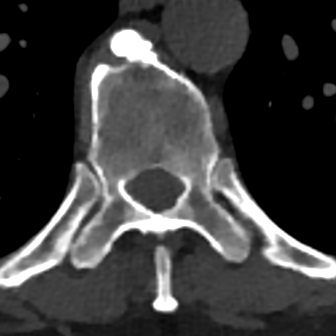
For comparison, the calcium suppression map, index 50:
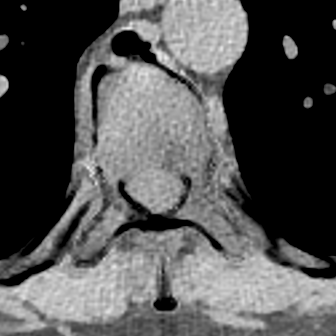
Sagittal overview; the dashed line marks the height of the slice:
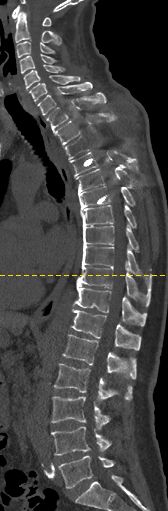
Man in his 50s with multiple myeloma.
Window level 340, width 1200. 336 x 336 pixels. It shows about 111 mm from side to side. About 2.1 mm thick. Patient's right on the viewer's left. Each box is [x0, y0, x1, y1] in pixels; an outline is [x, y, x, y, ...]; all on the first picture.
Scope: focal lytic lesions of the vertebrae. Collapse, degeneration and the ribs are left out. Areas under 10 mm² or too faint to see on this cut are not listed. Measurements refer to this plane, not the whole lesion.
First image: axial CT of the spine, zoomed in, monoenergetic 40 keV image; low-dose, no contrast.
The slice cuts parts of T9 and T10.
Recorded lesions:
Lytic lesion, 10 mm, at [127, 67, 157, 80].
Total: one lytic lesion.